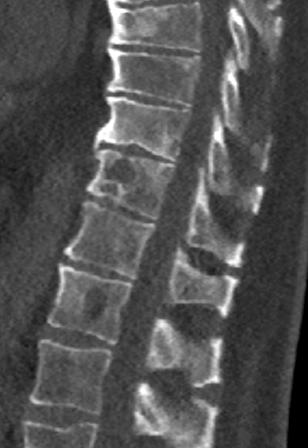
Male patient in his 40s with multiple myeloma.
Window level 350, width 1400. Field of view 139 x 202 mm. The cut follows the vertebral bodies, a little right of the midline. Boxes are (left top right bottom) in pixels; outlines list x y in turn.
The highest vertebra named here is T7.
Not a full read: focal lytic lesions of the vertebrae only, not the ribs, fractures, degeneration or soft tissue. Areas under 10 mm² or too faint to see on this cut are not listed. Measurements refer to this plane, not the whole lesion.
Sagittal CT reformat of the spine, conventional image; low-dose technique without contrast.
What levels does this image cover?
Levels shown: T7 to L3.
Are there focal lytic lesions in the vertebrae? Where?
Focal lytic lesion, 7 x 4 mm, at (100 184 115 192).
Focal lytic lesion, 14 x 10 mm, at (105 160 134 182).
Focal lytic lesion, 11 x 6 mm, at (124 238 136 261).
Focal lytic lesion, 14 x 10 mm, at (85 288 106 318).